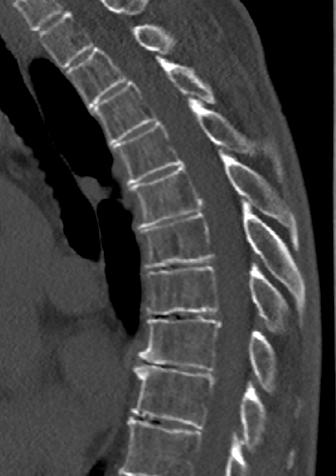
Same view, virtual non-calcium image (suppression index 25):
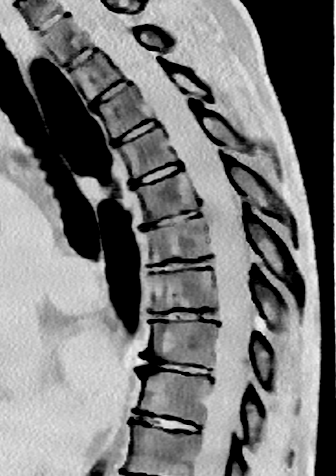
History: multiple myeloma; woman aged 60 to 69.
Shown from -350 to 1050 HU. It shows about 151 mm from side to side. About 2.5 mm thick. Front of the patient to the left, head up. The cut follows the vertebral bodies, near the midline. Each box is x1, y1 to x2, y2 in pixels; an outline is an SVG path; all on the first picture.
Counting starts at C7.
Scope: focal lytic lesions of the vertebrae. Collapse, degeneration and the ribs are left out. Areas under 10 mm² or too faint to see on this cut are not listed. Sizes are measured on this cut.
Top picture: spine CT, sagittal reformat, standard (polyenergetic) image; non-contrast, dual-layer spectral CT.
The image shows C7 to T10.
Findings:
[{"label": "osteolytic lesion", "size": "7 x 5 mm", "location": "x1=84 y1=83 x2=96 y2=98"},
{"label": "osteolytic lesion", "size": "10 x 4 mm", "location": "x1=95 y1=55 x2=110 y2=70"},
{"label": "osteolytic lesion", "size": "15 x 4 mm", "location": "x1=175 y1=75 x2=203 y2=93"},
{"label": "osteolytic lesion", "size": "13 x 4 mm", "location": "x1=128 y1=146 x2=138 y2=174"},
{"label": "osteolytic lesion", "size": "12 x 4 mm", "location": "x1=180 y1=175 x2=191 y2=202"},
{"label": "osteolytic lesion", "size": "9 x 4 mm", "location": "x1=171 y1=234 x2=179 y2=254"},
{"label": "osteolytic lesion", "size": "10 x 6 mm", "location": "x1=168 y1=282 x2=180 y2=302"},
{"label": "osteolytic lesion", "size": "8 x 4 mm", "location": "x1=163 y1=337 x2=172 y2=351"}]